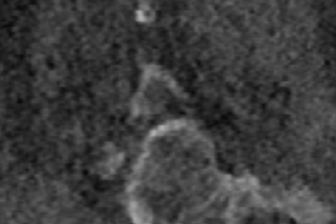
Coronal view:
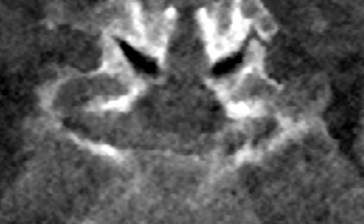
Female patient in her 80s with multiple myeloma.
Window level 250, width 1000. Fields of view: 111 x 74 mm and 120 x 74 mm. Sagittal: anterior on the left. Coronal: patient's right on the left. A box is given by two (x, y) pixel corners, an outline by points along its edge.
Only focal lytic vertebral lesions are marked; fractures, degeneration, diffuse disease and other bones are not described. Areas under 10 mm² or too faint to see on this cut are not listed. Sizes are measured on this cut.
Sagittal and coronal CT close-ups of one vertebra, conventional image; unenhanced low-dose dual-energy scan.
Lumbar spine.
The pictures are centered on L5. Also in view: L4.
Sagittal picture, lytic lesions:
- Focal lytic lesion, 11 by 7 mm, at (144, 80)-(176, 100).
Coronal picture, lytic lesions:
- Focal lytic lesion, 13 by 8 mm, at (58, 77)-(93, 103).
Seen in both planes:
Sagittal (144, 80)-(176, 100) matches coronal (58, 77)-(93, 103); AP 11 mm, transverse 12 mm, craniocaudal 9 mm.